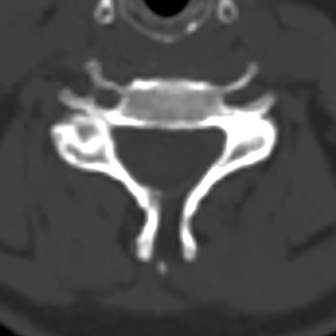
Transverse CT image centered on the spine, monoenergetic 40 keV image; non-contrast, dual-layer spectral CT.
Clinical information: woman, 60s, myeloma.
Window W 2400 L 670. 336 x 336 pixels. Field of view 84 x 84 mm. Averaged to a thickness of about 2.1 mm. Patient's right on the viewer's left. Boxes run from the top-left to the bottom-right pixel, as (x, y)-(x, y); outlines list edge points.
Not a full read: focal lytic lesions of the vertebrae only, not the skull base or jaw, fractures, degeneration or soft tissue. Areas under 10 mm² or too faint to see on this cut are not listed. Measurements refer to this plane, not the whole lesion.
Region: cervical spine.
The slice passes through C5.
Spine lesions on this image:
No lytic lesion was outlined on this cut.